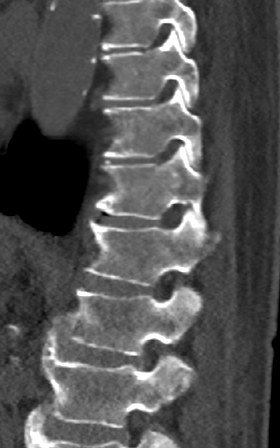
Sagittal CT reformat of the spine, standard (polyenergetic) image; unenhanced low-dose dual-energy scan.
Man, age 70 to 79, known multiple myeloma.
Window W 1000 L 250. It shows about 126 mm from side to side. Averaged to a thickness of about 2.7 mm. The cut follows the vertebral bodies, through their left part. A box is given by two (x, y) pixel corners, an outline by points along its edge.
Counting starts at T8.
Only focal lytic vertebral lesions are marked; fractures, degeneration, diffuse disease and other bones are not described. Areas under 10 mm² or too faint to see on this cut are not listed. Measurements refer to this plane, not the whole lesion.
The image shows T8 to L3.
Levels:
T8: (101, 0)-(196, 49); T9: (101, 30)-(198, 105); T10: (105, 89)-(202, 163); T11: (97, 147)-(206, 232); T12: (87, 211)-(218, 285); L1: (49, 287)-(200, 356); L2: (43, 345)-(192, 426); L3: (25, 409)-(178, 447)
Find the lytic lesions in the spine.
Lytic lesion, 5 x 4 mm, at (137, 261)-(146, 270).